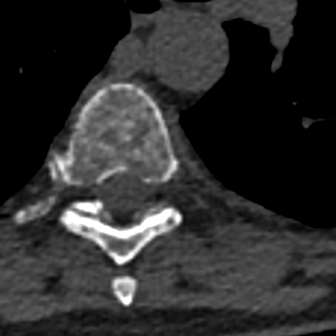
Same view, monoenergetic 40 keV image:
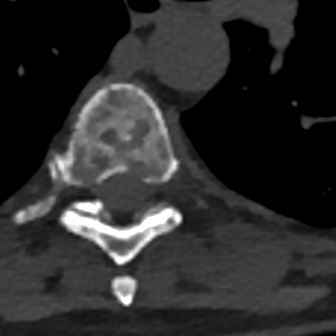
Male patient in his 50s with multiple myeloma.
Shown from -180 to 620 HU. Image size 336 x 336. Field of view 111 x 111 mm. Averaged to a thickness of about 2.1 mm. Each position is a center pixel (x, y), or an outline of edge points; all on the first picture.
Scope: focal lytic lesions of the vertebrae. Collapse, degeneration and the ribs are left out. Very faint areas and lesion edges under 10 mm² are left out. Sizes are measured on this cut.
First image: axial CT of the spine, zoomed in, conventional image; unenhanced low-dose dual-energy scan.
Thoracic spine.
The slice cuts parts of T6 and T7.
Recorded lesions:
Focal lytic lesion, 14 by 12 mm, outline (81, 146) (84, 149) (81, 159) (86, 167) (95, 165) (91, 159) (99, 149) (109, 158) (107, 168) (96, 176) (93, 184) (82, 183) (79, 178) (73, 177) (70, 171); attenuation near 80 HU. Focal lytic lesion, 8 by 6 mm, seen as 2 separate areas, of which the first was measured, outline (110, 90) (124, 90) (128, 105) (116, 107) (110, 104) (108, 101) and center (100, 116). Focal lytic lesion, 17 by 10 mm, seen as 2 separate areas, of which the first was measured, outline (136, 120) (145, 120) (149, 128) (139, 148) (131, 148) (124, 154) (116, 154) (113, 146) (100, 139) (103, 132) (113, 129) (121, 142) (130, 140) and center (161, 147); attenuation near 70 HU. 11 by 5 mm focal lytic lesion, outline (131, 161) (141, 161) (148, 167) (159, 170) (160, 174) (140, 178) (130, 172); attenuation near 70 HU.
In all, four focal lytic lesions on this image. Largest: 17 by 10 mm.